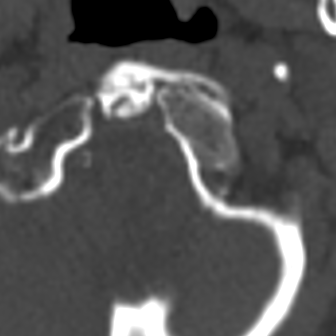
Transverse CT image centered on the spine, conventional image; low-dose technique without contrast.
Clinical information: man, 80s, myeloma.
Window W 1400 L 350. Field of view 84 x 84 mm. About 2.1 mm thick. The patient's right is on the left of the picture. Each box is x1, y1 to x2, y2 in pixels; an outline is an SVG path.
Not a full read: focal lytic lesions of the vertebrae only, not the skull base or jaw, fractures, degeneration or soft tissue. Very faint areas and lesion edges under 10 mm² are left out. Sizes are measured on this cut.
This is C1.
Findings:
No lytic lesion was outlined on this cut.